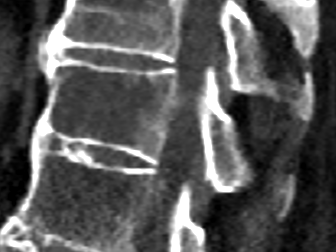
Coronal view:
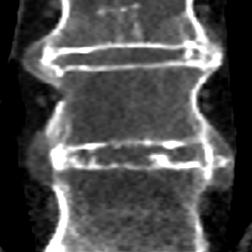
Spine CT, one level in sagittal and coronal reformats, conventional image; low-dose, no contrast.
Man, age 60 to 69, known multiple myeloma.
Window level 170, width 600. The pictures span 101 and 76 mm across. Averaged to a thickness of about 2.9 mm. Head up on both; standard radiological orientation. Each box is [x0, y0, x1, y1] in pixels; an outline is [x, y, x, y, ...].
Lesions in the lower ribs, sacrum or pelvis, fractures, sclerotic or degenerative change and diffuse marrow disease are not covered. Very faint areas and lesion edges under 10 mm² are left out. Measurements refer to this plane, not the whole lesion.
Thoracic and lumbar spine.
The pictures are centered on T11. Also in view: T9, T10, T12 and L1.
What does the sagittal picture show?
- Osteolytic lesion, partly visible, at [85, 0, 143, 9].
- Osteolytic lesion, 33 mm, outline [71, 66, 119, 73, 127, 86, 138, 84, 141, 75, 149, 80, 155, 92, 136, 115, 139, 125, 132, 132, 131, 143, 68, 135, 52, 126, 55, 98, 71, 76].
- Osteolytic lesion, 32 mm, outline [49, 156, 135, 176, 129, 180, 124, 198, 102, 202, 99, 208, 85, 212, 83, 226, 77, 233, 59, 232, 32, 207].
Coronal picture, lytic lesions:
- Osteolytic lesion, partly visible, seen as 2 separate areas, [140, 0, 185, 40] and [72, 0, 114, 19].
- Osteolytic lesion, 45 mm, outline [179, 67, 200, 72, 189, 84, 183, 113, 190, 135, 161, 138, 145, 126, 142, 138, 131, 134, 116, 140, 69, 141, 72, 112, 63, 98, 66, 72, 75, 71, 80, 78, 87, 71].
- Osteolytic lesion, partly visible, outline [71, 169, 189, 172, 191, 184, 176, 180, 175, 199, 191, 230, 185, 236, 191, 251, 171, 250, 168, 245, 161, 251, 138, 251, 134, 211, 129, 203, 117, 199, 113, 205, 109, 199, 100, 204, 96, 225, 85, 193, 78, 190, 73, 195, 63, 178].
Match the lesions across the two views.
Sagittal [52, 66, 155, 143] matches coronal [63, 67, 200, 142]; AP 31 mm, transverse 41 mm, craniocaudal 23 mm.